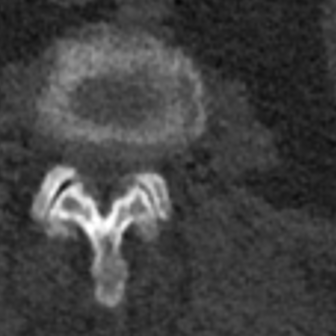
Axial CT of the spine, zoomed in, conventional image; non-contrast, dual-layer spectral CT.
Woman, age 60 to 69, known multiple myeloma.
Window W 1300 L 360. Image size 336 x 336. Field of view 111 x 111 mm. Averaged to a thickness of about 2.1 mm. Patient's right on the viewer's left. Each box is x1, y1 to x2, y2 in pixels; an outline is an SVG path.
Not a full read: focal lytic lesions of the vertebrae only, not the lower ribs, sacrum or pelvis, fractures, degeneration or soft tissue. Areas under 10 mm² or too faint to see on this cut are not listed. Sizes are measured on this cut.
Region: lumbar spine.
Recorded lesions:
No lytic lesion is recorded on this cut.